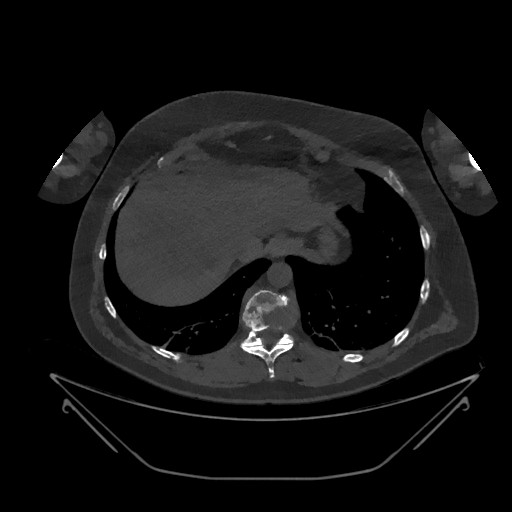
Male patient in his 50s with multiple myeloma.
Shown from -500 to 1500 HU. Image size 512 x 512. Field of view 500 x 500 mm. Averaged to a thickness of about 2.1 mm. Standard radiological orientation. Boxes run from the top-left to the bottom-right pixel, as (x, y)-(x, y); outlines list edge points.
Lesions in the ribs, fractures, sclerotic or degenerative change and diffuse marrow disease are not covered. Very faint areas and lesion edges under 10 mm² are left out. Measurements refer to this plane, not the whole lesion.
CT, axial slice, full field of view, monoenergetic 40 keV image; unenhanced low-dose dual-energy scan.
Thoracic spine.
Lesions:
9 x 7 mm focal osteolytic lesion, at (248, 306)-(256, 312). 20 x 11 mm focal osteolytic lesion, at (256, 292)-(276, 303).
In all, two focal osteolytic lesions on this image. The largest measures 20 x 11 mm.